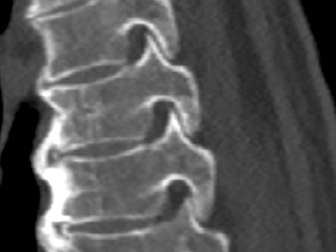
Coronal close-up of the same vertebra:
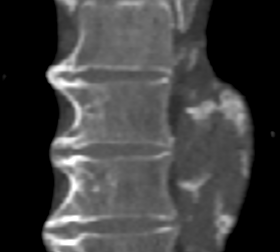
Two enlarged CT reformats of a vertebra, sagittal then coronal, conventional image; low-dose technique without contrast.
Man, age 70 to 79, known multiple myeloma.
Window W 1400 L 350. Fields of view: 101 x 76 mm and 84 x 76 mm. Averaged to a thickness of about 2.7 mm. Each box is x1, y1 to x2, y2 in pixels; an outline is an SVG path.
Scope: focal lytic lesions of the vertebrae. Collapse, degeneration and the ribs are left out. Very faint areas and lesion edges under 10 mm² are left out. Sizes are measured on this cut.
Region: thoracic spine.
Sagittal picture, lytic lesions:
No focal lytic lesion is marked on this image.
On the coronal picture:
No lytic lesion is recorded on this cut.